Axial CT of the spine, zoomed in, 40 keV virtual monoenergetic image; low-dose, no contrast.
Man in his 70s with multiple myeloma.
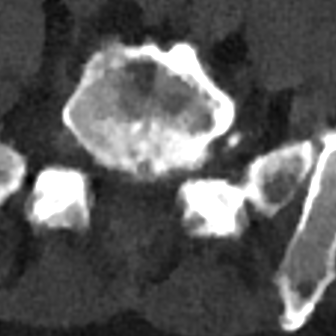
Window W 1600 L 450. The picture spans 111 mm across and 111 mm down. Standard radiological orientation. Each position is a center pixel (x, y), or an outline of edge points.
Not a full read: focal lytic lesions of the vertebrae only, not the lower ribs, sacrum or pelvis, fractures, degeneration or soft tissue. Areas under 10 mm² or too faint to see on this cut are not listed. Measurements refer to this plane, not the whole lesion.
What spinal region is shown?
The slice lies in the lumbar spine.
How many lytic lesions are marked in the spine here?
Two focal osteolytic lesions.
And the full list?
Focal osteolytic lesion, 13 by 11 mm, at center (141, 78).
Focal osteolytic lesion, 11 by 7 mm, at center (176, 103).